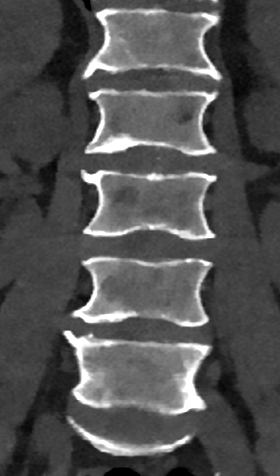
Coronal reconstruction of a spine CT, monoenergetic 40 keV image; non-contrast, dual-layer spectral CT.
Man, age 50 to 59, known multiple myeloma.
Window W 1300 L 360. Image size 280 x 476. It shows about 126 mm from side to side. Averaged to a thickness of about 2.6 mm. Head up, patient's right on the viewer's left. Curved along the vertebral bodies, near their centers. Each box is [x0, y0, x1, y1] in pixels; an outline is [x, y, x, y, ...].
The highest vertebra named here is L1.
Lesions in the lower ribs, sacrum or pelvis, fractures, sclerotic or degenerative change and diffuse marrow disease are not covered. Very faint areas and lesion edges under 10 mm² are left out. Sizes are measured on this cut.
The image shows L1 to L5.
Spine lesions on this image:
[{"label": "osteolytic lesion", "size": "7 x 5 mm", "location": "[179, 110, 192, 123]"},
{"label": "osteolytic lesion", "size": "13 x 6 mm", "location": "[113, 188, 139, 202]"}]